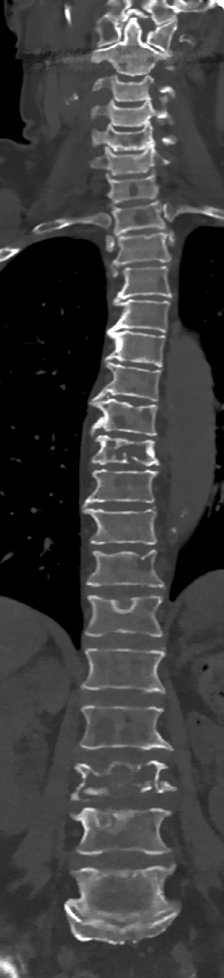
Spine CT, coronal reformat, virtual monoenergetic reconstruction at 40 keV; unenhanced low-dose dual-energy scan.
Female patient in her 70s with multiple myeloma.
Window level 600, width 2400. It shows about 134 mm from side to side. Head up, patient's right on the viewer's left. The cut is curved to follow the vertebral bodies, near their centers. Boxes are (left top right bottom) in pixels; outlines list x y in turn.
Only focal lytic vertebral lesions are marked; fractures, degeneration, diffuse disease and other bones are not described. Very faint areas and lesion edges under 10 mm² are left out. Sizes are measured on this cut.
Vertebrae in view: C1 to L5.
Findings:
[{"label": "osteolytic lesion", "size": "1.0 x 0.7 cm", "location": "(103 23 114 39)"},
{"label": "osteolytic lesion", "size": "0.5 x 0.3 cm", "location": "(109 131 114 137)"},
{"label": "osteolytic lesion", "size": "0.9 x 0.5 cm", "location": "(130 133 143 142)"},
{"label": "osteolytic lesion", "size": "0.7 x 0.5 cm", "location": "(129 184 137 195)"},
{"label": "osteolytic lesion", "size": "1.0 x 0.8 cm", "location": "(134 211 149 223)"},
{"label": "osteolytic lesion", "size": "0.4 x 0.3 cm", "location": "(159 277 163 283)"},
{"label": "osteolytic lesion", "size": "0.5 x 0.3 cm", "location": "(149 379 154 386)"},
{"label": "osteolytic lesion", "size": "0.9 x 0.7 cm", "location": "(113 415 125 428)"},
{"label": "osteolytic lesion", "size": "0.8 x 0.5 cm", "location": "(142 408 151 420)"},
{"label": "osteolytic lesion", "size": "2.5 x 1.1 cm", "location": "(107 441 147 461)"},
{"label": "osteolytic lesion", "size": "1.6 x 0.8 cm", "location": "(113 474 138 487)"},
{"label": "osteolytic lesion", "size": "1.2 x 0.8 cm", "location": "(133 557 150 571)"},
{"label": "osteolytic lesion", "size": "0.8 x 0.7 cm", "location": "(144 599 156 610)"},
{"label": "osteolytic lesion", "size": "0.4 x 0.3 cm", "location": "(132 660 138 664)"},
{"label": "osteolytic lesion", "size": "1.9 x 1.5 cm", "location": "(90 717 114 745)"},
{"label": "osteolytic lesion", "size": "4.8 x 1.8 cm", "location": "outline (123 765 133 775 142 767 151 765 154 765 156 771 151 779 137 784 140 788 138 790 110 791 107 785 102 787 86 786 83 792 96 797 93 799 82 797 82 787 85 785 85 780 88 776 93 774 99 778 105 777 108 781 112 767)"}]